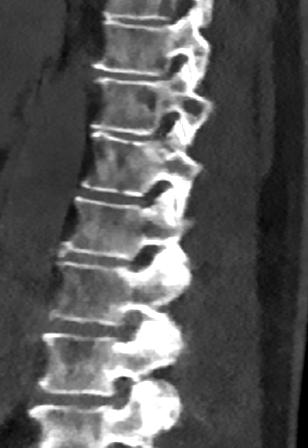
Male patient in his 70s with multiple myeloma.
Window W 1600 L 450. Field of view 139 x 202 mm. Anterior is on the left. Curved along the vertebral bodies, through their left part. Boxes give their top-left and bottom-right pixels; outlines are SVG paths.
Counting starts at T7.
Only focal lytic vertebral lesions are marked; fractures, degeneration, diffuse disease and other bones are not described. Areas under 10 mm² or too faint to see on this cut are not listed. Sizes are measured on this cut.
Sagittal reconstruction of a spine CT, monoenergetic 40 keV image; low-dose technique without contrast.
The image shows T7 to L2.
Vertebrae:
T7: x1=105 y1=0 x2=211 y2=26
T8: x1=95 y1=10 x2=209 y2=85
T9: x1=93 y1=65 x2=213 y2=143
T10: x1=82 y1=122 x2=200 y2=217
T11: x1=62 y1=190 x2=191 y2=263
T12: x1=49 y1=251 x2=189 y2=324
L1: x1=39 y1=322 x2=181 y2=428
L2: x1=30 y1=382 x2=178 y2=447
Spine lesions on this image:
| Label | Size on this cut | Position |
|---|---|---|
| lytic lesion | partly visible | x1=134 y1=0 x2=144 y2=12 |
| lytic lesion | partly visible | x1=158 y1=0 x2=172 y2=15 |
| lytic lesion | 7 mm | x1=154 y1=53 x2=165 y2=67 |
| lytic lesion | 11 mm | x1=138 y1=86 x2=154 y2=108 |
| lytic lesion | 6 mm | seen as 2 separate areas, of which the first was measured, x1=90 y1=173 x2=98 y2=185 and x1=119 y1=153 x2=124 y2=166 |
| lytic lesion | 12 mm | x1=136 y1=221 x2=163 y2=235 |
| lytic lesion | 11 mm | x1=69 y1=341 x2=93 y2=351 |